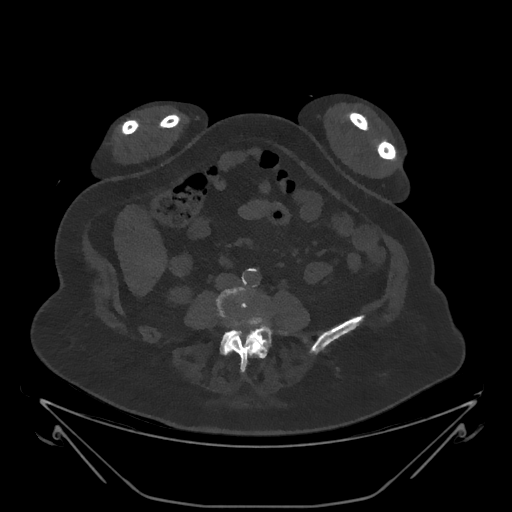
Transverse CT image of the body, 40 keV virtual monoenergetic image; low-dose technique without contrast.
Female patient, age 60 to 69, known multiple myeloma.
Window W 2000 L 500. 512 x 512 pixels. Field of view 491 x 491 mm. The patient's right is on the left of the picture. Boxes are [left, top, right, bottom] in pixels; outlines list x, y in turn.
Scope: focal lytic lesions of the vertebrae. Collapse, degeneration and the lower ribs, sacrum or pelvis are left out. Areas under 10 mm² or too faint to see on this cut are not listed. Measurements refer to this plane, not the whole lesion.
Lumbar spine.
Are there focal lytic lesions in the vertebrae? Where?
No focal lytic lesion is marked on this image.